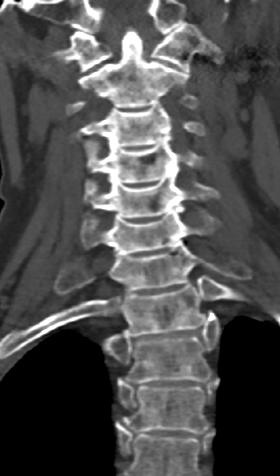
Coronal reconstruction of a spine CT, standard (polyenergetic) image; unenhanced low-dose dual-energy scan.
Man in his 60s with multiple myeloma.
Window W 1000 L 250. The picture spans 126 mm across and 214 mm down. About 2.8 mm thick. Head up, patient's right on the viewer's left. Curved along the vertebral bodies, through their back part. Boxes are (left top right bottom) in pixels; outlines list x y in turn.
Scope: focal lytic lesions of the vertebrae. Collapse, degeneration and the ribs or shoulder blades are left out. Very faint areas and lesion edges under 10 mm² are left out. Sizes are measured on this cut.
Levels shown: C1 to T4.
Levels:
C1: (55 23 224 72); C2: (68 31 196 112); C3: (73 102 203 146); C4: (85 136 202 183); C5: (84 168 218 218); C6: (80 206 219 253); C7: (55 242 249 294); T1: (122 283 203 336); T2: (128 337 211 382); T3: (126 387 207 433); T4: (125 434 201 475)
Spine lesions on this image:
[{"label": "lytic lesion", "size": "6 by 5 mm", "location": "(109 72 121 84)"},
{"label": "lytic lesion", "size": "8 by 5 mm", "location": "(139 153 156 164)"},
{"label": "lytic lesion", "size": "8 by 5 mm", "location": "(150 195 160 211)"},
{"label": "lytic lesion", "size": "8 by 5 mm", "location": "(159 308 169 326)"},
{"label": "lytic lesion", "size": "5 by 3 mm", "location": "(133 415 140 425)"}]